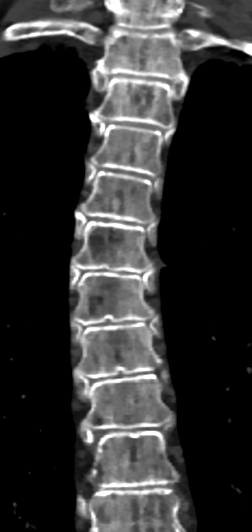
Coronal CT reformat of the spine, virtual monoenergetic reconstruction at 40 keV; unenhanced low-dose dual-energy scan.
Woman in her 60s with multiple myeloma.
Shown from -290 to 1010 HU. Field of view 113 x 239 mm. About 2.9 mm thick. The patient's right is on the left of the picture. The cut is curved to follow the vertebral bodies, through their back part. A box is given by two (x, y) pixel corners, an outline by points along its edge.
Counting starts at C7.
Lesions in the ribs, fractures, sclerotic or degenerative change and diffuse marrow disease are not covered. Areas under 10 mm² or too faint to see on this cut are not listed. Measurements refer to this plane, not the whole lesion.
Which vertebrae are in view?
The image shows C7 to T10.
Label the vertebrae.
C7: (52, 0)-(209, 28); T1: (100, 28)-(182, 78); T2: (98, 78)-(173, 127); T3: (93, 125)-(161, 175); T4: (83, 171)-(151, 222); T5: (76, 221)-(149, 272); T6: (76, 273)-(151, 323); T7: (81, 323)-(158, 376); T8: (85, 375)-(168, 428); T9: (91, 433)-(177, 486); T10: (89, 488)-(184, 531)
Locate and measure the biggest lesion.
19 by 13 mm focal osteolytic lesion, at (89, 282)-(118, 316).
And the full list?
7 by 5 mm focal osteolytic lesion, at (102, 101)-(112, 114).
14 by 9 mm focal osteolytic lesion, outline (143, 86) (152, 88) (153, 98) (151, 100) (151, 105) (139, 114) (137, 109) (138, 106) (131, 102) (130, 99) (135, 94) (138, 94).
12 by 8 mm focal osteolytic lesion, at (89, 232)-(106, 256).
19 by 13 mm focal osteolytic lesion, at (89, 282)-(118, 316).
11 by 7 mm focal osteolytic lesion, at (107, 330)-(129, 345).
9 by 4 mm focal osteolytic lesion, at (94, 463)-(103, 481).
9 by 5 mm focal osteolytic lesion, at (96, 504)-(108, 522).
16 by 12 mm focal osteolytic lesion, at (143, 495)-(171, 521).